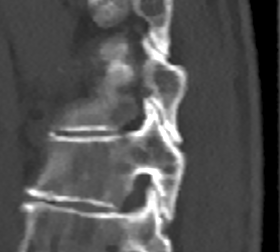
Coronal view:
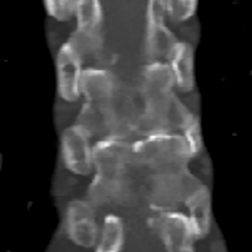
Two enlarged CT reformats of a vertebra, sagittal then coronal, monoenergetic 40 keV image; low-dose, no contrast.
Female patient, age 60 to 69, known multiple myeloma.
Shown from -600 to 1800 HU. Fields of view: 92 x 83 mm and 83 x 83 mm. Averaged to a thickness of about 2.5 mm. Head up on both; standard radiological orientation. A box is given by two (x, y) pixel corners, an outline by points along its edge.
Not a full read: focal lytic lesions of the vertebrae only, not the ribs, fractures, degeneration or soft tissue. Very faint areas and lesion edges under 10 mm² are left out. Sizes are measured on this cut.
Region: thoracic spine.
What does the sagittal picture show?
[{"label": "focal lytic lesion", "size": "0.8 x 0.6 cm", "location": "(110, 102)-(133, 122)"},
{"label": "focal lytic lesion", "size": "partly visible", "location": "(50, 236)-(63, 251)"}]
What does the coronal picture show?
[{"label": "focal lytic lesion", "size": "0.6 x 0.3 cm", "location": "(157, 30)-(167, 48)"},
{"label": "focal lytic lesion", "size": "0.6 x 0.3 cm", "location": "(168, 101)-(179, 119)"}]
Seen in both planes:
Sagittal (110, 102)-(133, 122) matches coronal (168, 101)-(179, 119); AP 8 mm, transverse 4 mm, craniocaudal 7 mm.